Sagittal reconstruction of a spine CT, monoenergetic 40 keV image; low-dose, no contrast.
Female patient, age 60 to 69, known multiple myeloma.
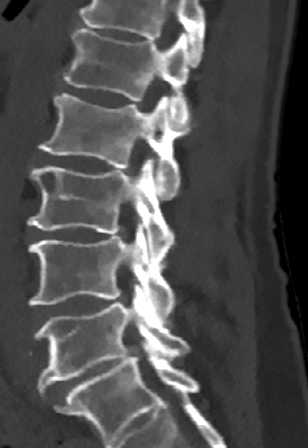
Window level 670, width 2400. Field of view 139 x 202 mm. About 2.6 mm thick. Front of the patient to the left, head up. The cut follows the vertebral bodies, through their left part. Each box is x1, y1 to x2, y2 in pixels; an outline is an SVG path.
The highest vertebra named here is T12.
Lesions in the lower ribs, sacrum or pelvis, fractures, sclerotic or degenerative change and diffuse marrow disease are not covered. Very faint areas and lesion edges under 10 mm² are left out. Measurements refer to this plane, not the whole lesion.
Vertebrae in view: T12 to L5.
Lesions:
| Finding | Size | Location |
|---|---|---|
| focal lytic lesion | 9 mm | x1=41 y1=173 x2=55 y2=191 |